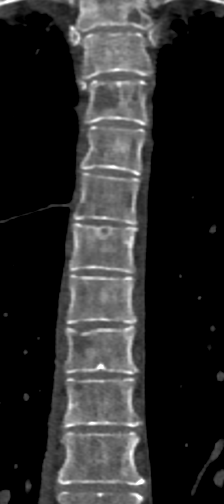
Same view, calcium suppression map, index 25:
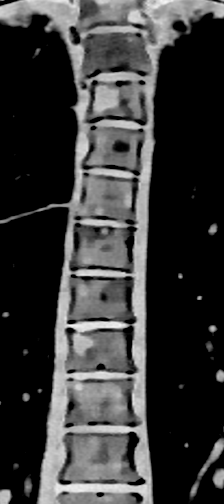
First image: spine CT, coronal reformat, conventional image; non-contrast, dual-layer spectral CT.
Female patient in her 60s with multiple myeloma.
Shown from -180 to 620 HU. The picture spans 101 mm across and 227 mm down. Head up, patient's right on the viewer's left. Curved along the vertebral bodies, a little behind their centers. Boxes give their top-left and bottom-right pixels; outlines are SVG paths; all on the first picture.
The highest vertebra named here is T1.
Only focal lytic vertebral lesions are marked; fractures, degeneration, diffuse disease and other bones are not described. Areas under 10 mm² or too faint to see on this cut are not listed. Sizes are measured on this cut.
The image shows T1 to T11.
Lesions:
7 x 6 mm lytic lesion, at x1=128 y1=10 x2=140 y2=22.
14 x 11 mm lytic lesion, at x1=93 y1=86 x2=118 y2=111.
6 x 3 mm lytic lesion, at x1=124 y1=195 x2=131 y2=206.
10 x 9 mm lytic lesion, at x1=73 y1=334 x2=92 y2=355.